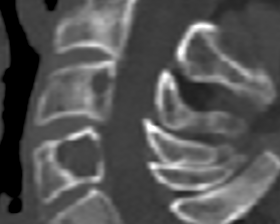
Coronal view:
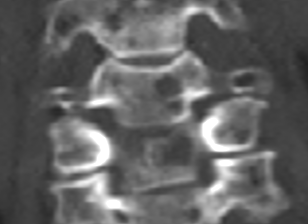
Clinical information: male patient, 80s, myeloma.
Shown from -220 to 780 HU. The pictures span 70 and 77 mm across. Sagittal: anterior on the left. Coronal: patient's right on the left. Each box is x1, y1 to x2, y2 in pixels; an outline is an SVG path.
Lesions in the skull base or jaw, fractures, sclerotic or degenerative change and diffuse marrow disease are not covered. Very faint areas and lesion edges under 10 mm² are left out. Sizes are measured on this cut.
Sagittal and coronal CT close-ups of one vertebra, 80 keV virtual monoenergetic image; non-contrast, dual-layer spectral CT.
The pictures show the cervical spine.
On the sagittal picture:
Lytic lesion, 8 by 4 mm, at x1=92 y1=71 x2=109 y2=101. 12 by 10 mm lytic lesion, at x1=57 y1=136 x2=99 y2=178.
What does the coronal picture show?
Lytic lesion, 8 by 6 mm, at x1=153 y1=75 x2=178 y2=105.
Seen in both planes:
The lesion at x1=92 y1=71 x2=109 y2=101 (sagittal) is the one at x1=153 y1=75 x2=178 y2=105 (coronal): 4 mm front to back, 6 mm side to side, 8 mm tall.